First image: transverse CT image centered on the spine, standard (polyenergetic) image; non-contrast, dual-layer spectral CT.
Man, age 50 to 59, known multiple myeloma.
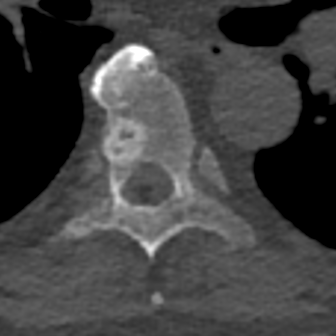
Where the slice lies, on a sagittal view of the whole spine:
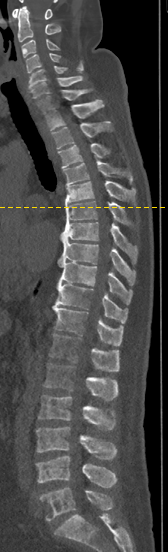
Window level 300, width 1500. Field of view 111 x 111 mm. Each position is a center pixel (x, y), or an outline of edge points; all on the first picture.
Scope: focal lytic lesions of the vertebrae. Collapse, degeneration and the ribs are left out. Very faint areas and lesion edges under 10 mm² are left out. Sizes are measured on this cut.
This is T6.
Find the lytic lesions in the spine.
No focal lytic lesion is marked on this image.